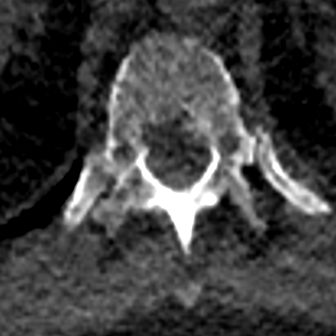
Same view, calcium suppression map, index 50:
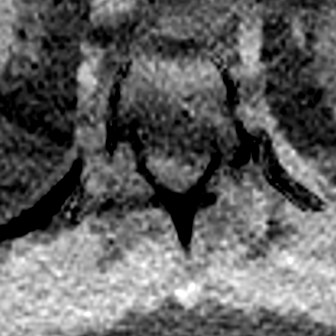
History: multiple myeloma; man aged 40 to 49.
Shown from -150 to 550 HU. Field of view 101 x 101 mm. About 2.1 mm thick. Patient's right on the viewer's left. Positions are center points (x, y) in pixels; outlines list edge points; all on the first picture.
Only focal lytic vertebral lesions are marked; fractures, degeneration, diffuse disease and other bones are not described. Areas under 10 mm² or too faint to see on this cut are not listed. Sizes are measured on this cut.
Top picture: axial CT of the spine, zoomed in, conventional reconstruction; low-dose, no contrast.
Region: thoracic spine.
The slice passes through T12.
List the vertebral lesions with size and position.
- Focal lytic lesion, 5 x 4 mm, at center (123, 150).
- Focal lytic lesion, 6 x 5 mm, at center (229, 142).